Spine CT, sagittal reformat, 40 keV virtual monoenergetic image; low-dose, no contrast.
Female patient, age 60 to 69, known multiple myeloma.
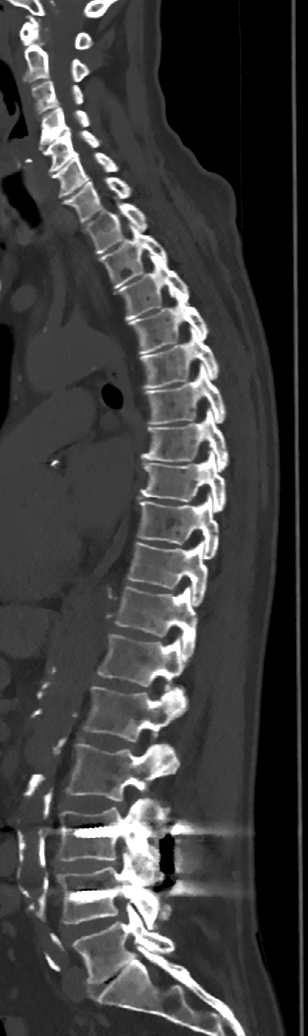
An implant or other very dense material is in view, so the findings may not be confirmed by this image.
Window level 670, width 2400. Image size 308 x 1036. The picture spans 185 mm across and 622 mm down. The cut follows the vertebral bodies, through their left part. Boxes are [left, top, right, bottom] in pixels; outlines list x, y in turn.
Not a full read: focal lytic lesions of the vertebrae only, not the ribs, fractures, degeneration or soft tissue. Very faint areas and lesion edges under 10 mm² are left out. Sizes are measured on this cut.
Vertebrae in view: C1 to L5.
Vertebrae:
C1: [20, 16, 91, 49]
C2: [25, 45, 88, 81]
C3: [33, 81, 83, 112]
C4: [39, 106, 89, 149]
C5: [43, 130, 97, 172]
C6: [51, 152, 117, 197]
C7: [64, 177, 130, 222]
T1: [86, 203, 147, 253]
T2: [100, 226, 166, 287]
T3: [119, 256, 189, 319]
T4: [129, 295, 208, 352]
T5: [140, 329, 217, 387]
T6: [145, 365, 225, 423]
T7: [142, 410, 228, 470]
T8: [140, 451, 225, 512]
T9: [137, 496, 217, 558]
T10: [128, 542, 206, 605]
T11: [114, 587, 197, 659]
T12: [98, 634, 184, 701]
L1: [84, 686, 186, 741]
L2: [67, 745, 178, 818]
L3: [59, 799, 162, 885]
L4: [58, 853, 170, 929]
L5: [73, 905, 173, 983]
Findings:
- 7 x 6 mm focal osteolytic lesion, at [120, 268, 131, 278].
- 9 x 5 mm focal osteolytic lesion, at [155, 362, 166, 376].
- 6 x 4 mm focal osteolytic lesion, at [166, 400, 173, 407].
- 10 x 5 mm focal osteolytic lesion, at [162, 439, 170, 454].
- 6 x 4 mm focal osteolytic lesion, at [176, 446, 183, 454].
- 6 x 4 mm focal osteolytic lesion, at [153, 527, 161, 535].
- 9 x 7 mm focal osteolytic lesion, at [165, 515, 177, 529].
- 4 x 3 mm focal osteolytic lesion, at [140, 655, 146, 660].
- 7 x 5 mm focal osteolytic lesion, at [133, 711, 144, 719].
- 9 x 6 mm focal osteolytic lesion, at [103, 780, 115, 791].
- 5 x 3 mm focal osteolytic lesion, at [112, 766, 118, 772].